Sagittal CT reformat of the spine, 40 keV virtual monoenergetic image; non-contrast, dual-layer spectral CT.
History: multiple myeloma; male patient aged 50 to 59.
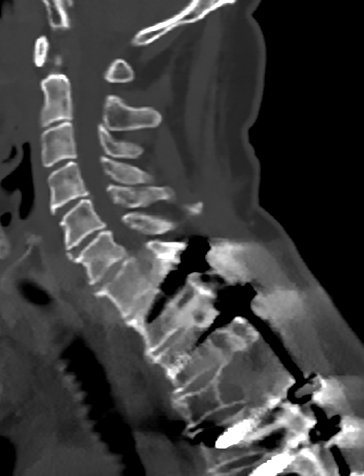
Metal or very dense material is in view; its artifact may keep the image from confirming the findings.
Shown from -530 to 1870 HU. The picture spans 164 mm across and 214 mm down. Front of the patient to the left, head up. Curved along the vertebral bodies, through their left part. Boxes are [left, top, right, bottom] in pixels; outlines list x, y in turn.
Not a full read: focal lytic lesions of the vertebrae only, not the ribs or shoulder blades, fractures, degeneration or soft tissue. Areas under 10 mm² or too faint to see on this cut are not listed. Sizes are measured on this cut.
Levels shown: C1 to T5.
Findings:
Focal lytic lesion, 15 by 10 mm, seen as 2 separate areas, of which the first was measured, [189, 393, 216, 420] and [219, 374, 242, 402].